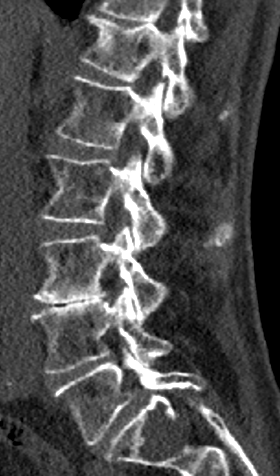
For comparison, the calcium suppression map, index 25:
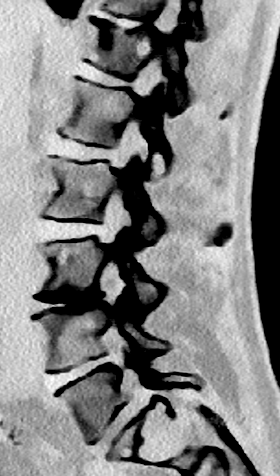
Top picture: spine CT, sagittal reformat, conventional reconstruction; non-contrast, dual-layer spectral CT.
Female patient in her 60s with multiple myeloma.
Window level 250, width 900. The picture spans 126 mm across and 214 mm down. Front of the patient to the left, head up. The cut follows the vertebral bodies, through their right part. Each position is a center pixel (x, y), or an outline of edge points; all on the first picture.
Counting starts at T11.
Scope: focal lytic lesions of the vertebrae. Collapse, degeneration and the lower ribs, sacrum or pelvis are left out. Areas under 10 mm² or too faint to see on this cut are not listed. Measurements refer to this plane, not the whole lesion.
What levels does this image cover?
The image shows T11 to L5.
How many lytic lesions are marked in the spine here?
Seven lytic lesions.
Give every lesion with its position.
- 7 x 6 mm lytic lesion, at center (143, 48).
- 13 x 8 mm lytic lesion, outline (109, 94) (114, 96) (117, 102) (122, 103) (121, 108) (125, 116) (119, 118) (117, 121) (115, 121) (111, 112) (106, 112) (104, 110) (103, 105); mean about -20 HU.
- 15 x 9 mm lytic lesion, outline (86, 182) (92, 187) (90, 190) (92, 192) (96, 187) (93, 182) (99, 182) (100, 186) (106, 188) (103, 193) (94, 195) (91, 198) (95, 205) (92, 209) (84, 212) (81, 200) (87, 197) (84, 195) (84, 187) (87, 185); mean about 10 HU.
- 13 x 7 mm lytic lesion, at center (70, 254); mean about -30 HU.
- 4 x 3 mm lytic lesion, at center (88, 324).
- 5 x 3 mm lytic lesion, at center (93, 349).
- 6 x 5 mm lytic lesion, at center (90, 390).